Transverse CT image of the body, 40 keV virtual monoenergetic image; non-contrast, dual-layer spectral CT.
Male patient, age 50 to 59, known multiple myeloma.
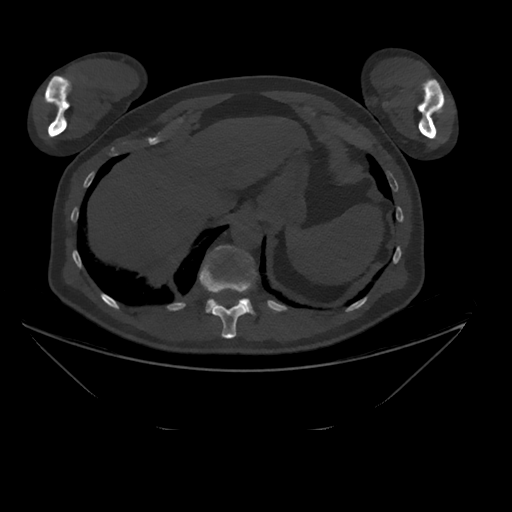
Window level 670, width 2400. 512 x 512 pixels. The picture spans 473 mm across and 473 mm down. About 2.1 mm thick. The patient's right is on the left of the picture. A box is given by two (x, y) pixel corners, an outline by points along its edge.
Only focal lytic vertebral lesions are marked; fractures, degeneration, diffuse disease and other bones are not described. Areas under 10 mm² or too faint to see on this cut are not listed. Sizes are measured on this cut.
The slice lies in the thoracic and lumbar spine.
Findings:
No lytic lesion is recorded on this cut.